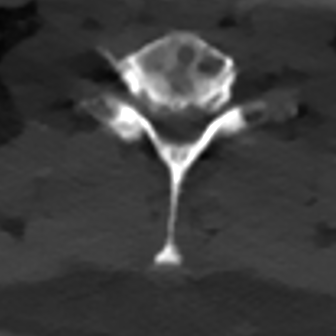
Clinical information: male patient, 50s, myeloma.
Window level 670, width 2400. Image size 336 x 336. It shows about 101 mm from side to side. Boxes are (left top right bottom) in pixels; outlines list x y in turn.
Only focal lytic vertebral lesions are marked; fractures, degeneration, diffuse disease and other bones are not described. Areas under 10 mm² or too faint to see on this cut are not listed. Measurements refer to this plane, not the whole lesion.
Axial CT of the spine, zoomed in, 40 keV virtual monoenergetic image; non-contrast, dual-layer spectral CT.
Region: cervical spine.
Spine lesions on this image:
Focal lytic lesion, 1.0 x 0.4 cm, seen as 2 separate areas, of which the first was measured, (175 46 193 78) and (197 56 222 71).